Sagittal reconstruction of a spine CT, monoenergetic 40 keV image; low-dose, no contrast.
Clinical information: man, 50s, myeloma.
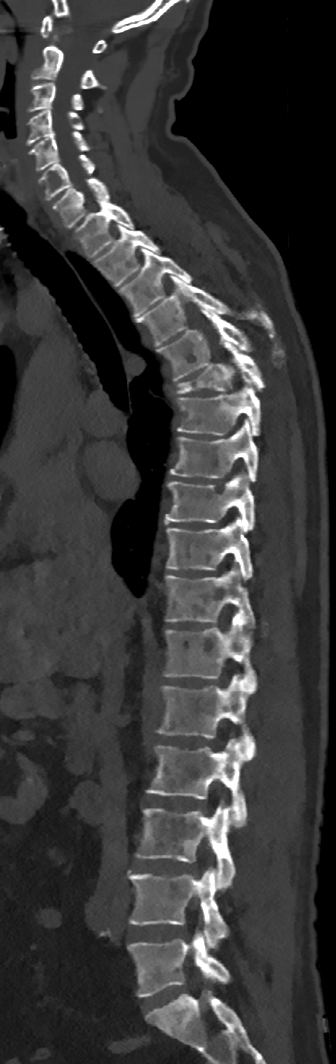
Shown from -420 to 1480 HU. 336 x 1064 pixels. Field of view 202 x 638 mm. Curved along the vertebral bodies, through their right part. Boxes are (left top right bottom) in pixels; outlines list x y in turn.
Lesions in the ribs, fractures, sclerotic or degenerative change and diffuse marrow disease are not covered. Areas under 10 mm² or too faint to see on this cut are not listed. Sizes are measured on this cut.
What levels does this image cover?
The image shows C1 to L5.
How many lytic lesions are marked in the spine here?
14 focal lytic lesions.
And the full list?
Focal lytic lesion, 0.5 x 0.3 cm, at (41 87 45 94).
Focal lytic lesion, 1.2 x 1.0 cm, at (46 172 62 191).
Focal lytic lesion, 0.8 x 0.5 cm, at (143 288 154 299).
Focal lytic lesion, 0.8 x 0.6 cm, at (185 351 196 362).
Focal lytic lesion, 0.7 x 0.3 cm, at (184 407 188 417).
Focal lytic lesion, 1.3 x 1.0 cm, at (202 447 218 467).
Focal lytic lesion, 0.7 x 0.5 cm, at (215 484 223 494).
Focal lytic lesion, 0.5 x 0.3 cm, at (172 600 176 608).
Focal lytic lesion, 1.0 x 0.7 cm, seen as 2 separate areas, of which the first was measured, (212 588 227 600) and (200 594 210 603).
Focal lytic lesion, 0.5 x 0.3 cm, at (184 640 188 648).
Focal lytic lesion, 1.0 x 0.6 cm, at (203 637 212 652).
Focal lytic lesion, 1.1 x 0.8 cm, at (185 766 200 780).
Focal lytic lesion, 1.7 x 1.4 cm, at (160 818 186 841).
Focal lytic lesion, 0.5 x 0.4 cm, at (170 883 176 890).